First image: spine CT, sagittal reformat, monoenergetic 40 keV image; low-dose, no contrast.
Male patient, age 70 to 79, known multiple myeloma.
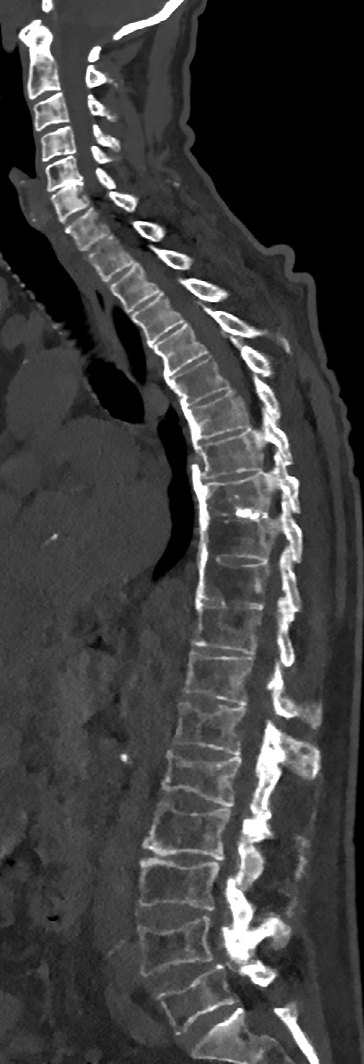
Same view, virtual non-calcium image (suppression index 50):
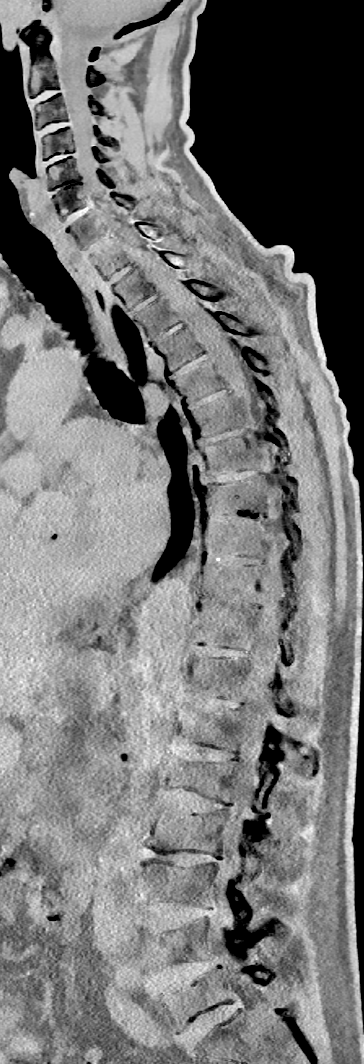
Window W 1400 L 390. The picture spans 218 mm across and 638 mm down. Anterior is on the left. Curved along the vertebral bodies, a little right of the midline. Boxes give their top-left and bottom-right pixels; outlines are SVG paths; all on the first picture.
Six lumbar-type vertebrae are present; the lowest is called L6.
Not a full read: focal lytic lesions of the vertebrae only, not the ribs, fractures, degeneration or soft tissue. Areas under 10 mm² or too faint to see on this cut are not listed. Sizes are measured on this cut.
Levels shown: C1 to L6.
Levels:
C1: x1=20 y1=20 x2=100 y2=61
C2: x1=26 y1=26 x2=103 y2=98
C3: x1=33 y1=93 x2=115 y2=129
C4: x1=41 y1=125 x2=119 y2=160
C5: x1=46 y1=146 x2=108 y2=191
C6: x1=51 y1=168 x2=114 y2=221
C7: x1=66 y1=192 x2=136 y2=250
T1: x1=88 y1=221 x2=163 y2=280
T2: x1=111 y1=249 x2=191 y2=311
T3: x1=132 y1=278 x2=224 y2=345
T4: x1=153 y1=308 x2=289 y2=377
T5: x1=166 y1=341 x2=271 y2=409
T6: x1=184 y1=379 x2=279 y2=442
T7: x1=196 y1=410 x2=291 y2=478
T8: x1=192 y1=452 x2=299 y2=518
T9: x1=200 y1=496 x2=300 y2=562
T10: x1=197 y1=522 x2=300 y2=614
T11: x1=192 y1=598 x2=294 y2=666
T12: x1=184 y1=651 x2=321 y2=727
L1: x1=174 y1=703 x2=319 y2=777
L2: x1=161 y1=752 x2=279 y2=825
L3: x1=143 y1=804 x2=302 y2=889
L4: x1=139 y1=859 x2=251 y2=932
L5: x1=138 y1=916 x2=289 y2=976
L6: x1=160 y1=961 x2=276 y2=1033
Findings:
| Label | Size on this cut | Position |
|---|---|---|
| focal lytic lesion | 1.2 x 0.5 cm | x1=31 y1=67 x2=38 y2=85 |
| focal lytic lesion | 1.0 x 0.6 cm | x1=49 y1=166 x2=58 y2=181 |
| focal lytic lesion | 0.5 x 0.3 cm | x1=62 y1=207 x2=67 y2=214 |
| focal lytic lesion | 0.5 x 0.4 cm | x1=77 y1=191 x2=83 y2=198 |
| focal lytic lesion | 0.6 x 0.4 cm | x1=95 y1=217 x2=103 y2=223 |
| focal lytic lesion | 0.7 x 0.4 cm | x1=119 y1=285 x2=126 y2=295 |
| focal lytic lesion | 0.8 x 0.6 cm | x1=207 y1=446 x2=217 y2=457 |
| focal lytic lesion | 1.6 x 1.2 cm | x1=210 y1=486 x2=232 y2=512 |
| focal lytic lesion | 4.9 x 3.1 cm | outline M214 522H235L240 532L253 533L255 531L249 528L256 529L257 541L251 536H238V545L233 546L230 552H222L215 557L216 564L221 567L245 571L243 574L248 576L247 580L237 581L242 592L240 597L226 598L217 587L213 595L206 592L209 525Z |
| focal lytic lesion | 1.9 x 1.0 cm | in 2 parts (size of the first), outline M205 609H212L217 611V616L213 618L214 631L209 635V640H206L201 636L202 630L204 628V625L202 623V614Z and x1=225 y1=603 x2=243 y2=629 |
| focal lytic lesion | 1.6 x 0.9 cm | x1=194 y1=659 x2=213 y2=682 |
| focal lytic lesion | 1.2 x 0.9 cm | x1=201 y1=727 x2=220 y2=741 |
| focal lytic lesion | 0.4 x 0.2 cm | x1=204 y1=779 x2=210 y2=782 |
| focal lytic lesion | 2.8 x 1.9 cm | in 2 parts (size of the first), outline M158 866L165 867L167 870L174 868L177 870V873L185 875V877L178 888L176 884L174 885V891L170 887H166L164 891L165 895H163L161 899L155 897L147 900L146 895L150 890L147 887V874L150 869Z and outline M204 867H206L209 870L204 875L205 877L203 880L206 885V888L205 891L202 893L206 896L197 898L195 894V889L197 886L194 884L195 878L192 876L195 874L194 871L201 870Z |
| focal lytic lesion | 1.7 x 0.9 cm | in 2 parts (size of the first), x1=148 y1=936 x2=167 y2=961 and x1=177 y1=934 x2=183 y2=942 |
| focal lytic lesion | 2.0 x 1.0 cm | outline M201 926H204L203 933L201 935V945L204 948L205 953L204 959H201V956L199 954H196L195 949L190 946L193 940L189 939V934H191L194 930L198 929Z |
| focal lytic lesion | 0.7 x 0.5 cm | x1=176 y1=1017 x2=186 y2=1025 |
| focal lytic lesion | 1.4 x 0.7 cm | x1=210 y1=981 x2=228 y2=999 |